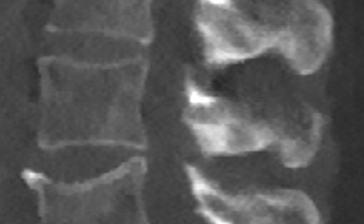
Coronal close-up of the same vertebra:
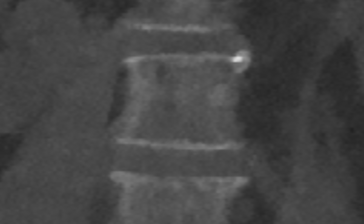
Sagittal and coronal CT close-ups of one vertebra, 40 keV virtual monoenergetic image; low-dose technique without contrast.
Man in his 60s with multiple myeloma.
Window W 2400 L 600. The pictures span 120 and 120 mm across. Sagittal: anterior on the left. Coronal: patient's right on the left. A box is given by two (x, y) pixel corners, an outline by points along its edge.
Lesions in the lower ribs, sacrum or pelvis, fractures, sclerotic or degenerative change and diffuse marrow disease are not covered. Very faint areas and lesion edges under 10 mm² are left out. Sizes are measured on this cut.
The pictures show the lumbar spine.
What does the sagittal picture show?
6 x 4 mm osteolytic lesion, at (47, 66)-(62, 79). Osteolytic lesion, partly shown, outline (121, 188) (128, 188) (127, 192) (135, 197) (137, 206) (135, 221) (98, 223) (96, 217) (111, 215) (118, 202) (116, 195).
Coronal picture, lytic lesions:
6 x 4 mm osteolytic lesion, at (155, 66)-(169, 77).
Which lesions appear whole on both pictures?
The lesion at (47, 66)-(62, 79) (sagittal) is the one at (155, 66)-(169, 77) (coronal): 5 mm front to back, 5 mm side to side, 4 mm tall.